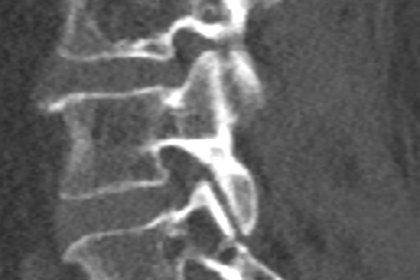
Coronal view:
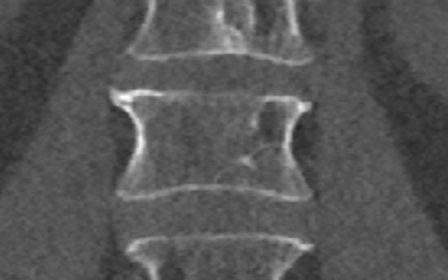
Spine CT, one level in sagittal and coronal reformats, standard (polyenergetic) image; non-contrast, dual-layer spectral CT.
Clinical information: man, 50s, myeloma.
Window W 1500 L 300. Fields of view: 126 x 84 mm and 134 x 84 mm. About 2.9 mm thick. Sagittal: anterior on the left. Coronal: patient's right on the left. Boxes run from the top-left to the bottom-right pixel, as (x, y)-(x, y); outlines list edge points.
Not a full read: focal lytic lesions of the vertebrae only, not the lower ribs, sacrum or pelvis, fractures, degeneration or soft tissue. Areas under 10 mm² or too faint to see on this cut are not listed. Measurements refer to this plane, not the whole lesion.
Region: lumbar spine.
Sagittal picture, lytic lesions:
Partly shown osteolytic lesion, outline (88, 0) (133, 0) (142, 7) (159, 5) (147, 0) (188, 0) (182, 6) (184, 11) (171, 18) (166, 27) (132, 41) (126, 38) (110, 41) (97, 20) (88, 13); attenuation near 10 HU.
12 x 5 mm osteolytic lesion, in 2 parts (size of the first), outline (99, 100) (112, 101) (114, 105) (113, 110) (103, 119) (100, 136) (95, 138) (91, 131) (94, 127) (94, 110) and (108, 127)-(126, 144); attenuation near -20 HU.
8 x 5 mm osteolytic lesion, at (129, 161)-(155, 178).
17 x 12 mm osteolytic lesion, in 2 parts (size of the first), outline (194, 215) (205, 218) (217, 230) (220, 238) (217, 247) (206, 252) (188, 242) (178, 256) (167, 258) (166, 253) (170, 244) (189, 236) (189, 218) and (218, 249)-(233, 260); attenuation near -20 HU.
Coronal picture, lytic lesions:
- Partly shown osteolytic lesion, in 2 parts, (256, 0)-(284, 35) and (224, 12)-(245, 25); attenuation near -20 HU.
- 12 x 6 mm osteolytic lesion, at (259, 102)-(280, 141); attenuation near -40 HU.
- Partly shown osteolytic lesion, at (159, 249)-(192, 279); attenuation near -40 HU.